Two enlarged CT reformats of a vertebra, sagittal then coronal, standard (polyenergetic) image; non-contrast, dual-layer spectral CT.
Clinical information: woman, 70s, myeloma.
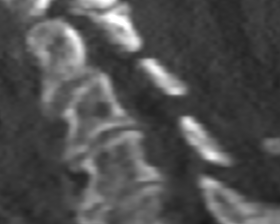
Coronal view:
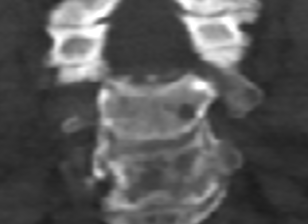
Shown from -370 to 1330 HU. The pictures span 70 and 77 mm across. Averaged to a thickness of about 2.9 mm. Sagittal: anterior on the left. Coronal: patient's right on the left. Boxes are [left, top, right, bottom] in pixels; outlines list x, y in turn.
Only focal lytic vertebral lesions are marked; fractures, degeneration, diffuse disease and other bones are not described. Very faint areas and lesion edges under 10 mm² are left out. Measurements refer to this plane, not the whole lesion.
Region: cervical spine.
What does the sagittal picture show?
[{"label": "focal lytic lesion", "size": "7 x 4 mm", "location": "[79, 102, 107, 118]"}]
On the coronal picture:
[{"label": "focal lytic lesion", "size": "4 x 4 mm", "location": "[178, 104, 194, 119]"},
{"label": "focal lytic lesion", "size": "6 x 5 mm", "location": "[140, 169, 162, 189]"}]
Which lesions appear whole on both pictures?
Sagittal [79, 102, 107, 118] matches coronal [178, 104, 194, 119]; AP 7 mm, transverse 4 mm, craniocaudal 4 mm.